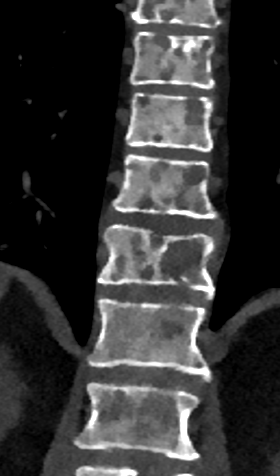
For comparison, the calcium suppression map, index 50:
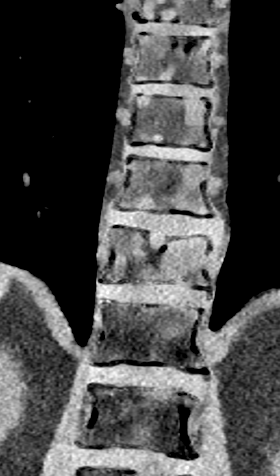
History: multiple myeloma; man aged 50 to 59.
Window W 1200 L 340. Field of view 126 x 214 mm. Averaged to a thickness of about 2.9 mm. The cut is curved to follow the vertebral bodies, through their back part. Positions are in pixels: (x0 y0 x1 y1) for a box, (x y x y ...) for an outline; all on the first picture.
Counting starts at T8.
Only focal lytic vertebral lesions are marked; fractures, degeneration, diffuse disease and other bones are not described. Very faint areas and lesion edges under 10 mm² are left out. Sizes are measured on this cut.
Top picture: coronal reconstruction of a spine CT, 40 keV virtual monoenergetic image; low-dose technique without contrast.
Levels shown: T8 to L3.
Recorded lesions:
- Partly shown focal osteolytic lesion, in 2 parts, (142 0 162 17) and (161 9 174 20).
- 10 by 6 mm focal osteolytic lesion, in 3 parts (size of the first), (159 60 175 79), (192 40 210 59) and (153 39 168 47).
- 6 by 5 mm focal osteolytic lesion, at (137 97 149 107).
- 5 by 3 mm focal osteolytic lesion, at (152 135 162 141).
- 13 by 8 mm focal osteolytic lesion, at (185 98 203 124).
- 9 by 6 mm focal osteolytic lesion, at (135 195 155 208).
- 10 by 6 mm focal osteolytic lesion, at (150 162 168 180).
- 16 by 9 mm focal osteolytic lesion, in 2 parts (size of the first), (175 166 205 187) and (176 189 188 207).
- 13 by 5 mm focal osteolytic lesion, at (111 254 125 280).
- 15 by 6 mm focal osteolytic lesion, in 2 parts (size of the first), (130 232 145 265) and (135 265 153 279).
- 24 by 20 mm focal osteolytic lesion, in 2 parts (size of the first), outline (181 240 196 240 203 245 199 259 199 276 204 282 191 283 183 275 176 280 163 276 159 261 168 244) and (150 233 162 246).
- 16 by 6 mm focal osteolytic lesion, at (150 325 184 337).
- 16 by 7 mm focal osteolytic lesion, at (99 401 132 416).
- 6 by 4 mm focal osteolytic lesion, at (115 390 125 398).